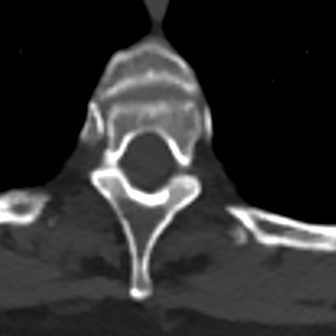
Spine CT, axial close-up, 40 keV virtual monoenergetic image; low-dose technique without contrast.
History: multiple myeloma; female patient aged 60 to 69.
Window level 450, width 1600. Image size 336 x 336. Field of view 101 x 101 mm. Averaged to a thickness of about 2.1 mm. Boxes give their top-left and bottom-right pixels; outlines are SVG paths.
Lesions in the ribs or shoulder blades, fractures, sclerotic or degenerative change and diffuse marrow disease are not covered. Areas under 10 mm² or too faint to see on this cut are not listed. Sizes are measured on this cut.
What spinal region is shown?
The slice lies in the thoracic spine.
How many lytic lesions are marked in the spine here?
One osteolytic lesion.
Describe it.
10 x 9 mm osteolytic lesion, at x1=125 y1=205 x2=158 y2=236.